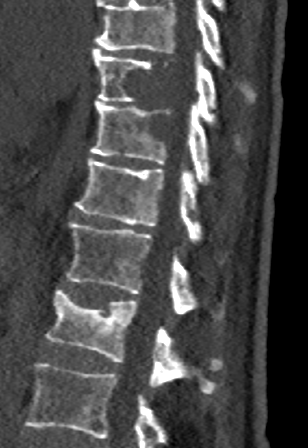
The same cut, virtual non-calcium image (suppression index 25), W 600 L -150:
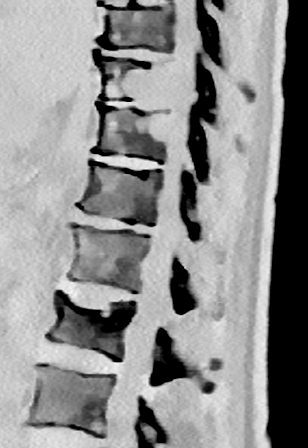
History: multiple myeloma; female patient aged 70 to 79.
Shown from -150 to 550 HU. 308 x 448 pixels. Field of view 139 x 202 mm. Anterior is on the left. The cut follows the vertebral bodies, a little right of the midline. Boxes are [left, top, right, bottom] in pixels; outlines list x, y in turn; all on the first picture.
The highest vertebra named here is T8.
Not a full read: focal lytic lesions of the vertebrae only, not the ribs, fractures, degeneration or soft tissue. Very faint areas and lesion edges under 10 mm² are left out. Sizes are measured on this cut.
Top picture: spine CT, sagittal reformat, conventional reconstruction; non-contrast, dual-layer spectral CT.
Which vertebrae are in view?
The image shows T8 to L2.
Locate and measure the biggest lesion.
33 mm focal osteolytic lesion, in 2 parts (size of the first), outline [158, 60, 162, 61, 164, 66, 178, 60, 189, 62, 191, 76, 185, 81, 171, 85, 153, 86, 148, 90, 148, 95, 143, 98, 127, 95, 122, 85, 125, 74, 139, 68, 149, 73, 153, 68, 153, 63] and [106, 80, 119, 96].
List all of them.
33 mm focal osteolytic lesion, in 2 parts (size of the first), outline [158, 60, 162, 61, 164, 66, 178, 60, 189, 62, 191, 76, 185, 81, 171, 85, 153, 86, 148, 90, 148, 95, 143, 98, 127, 95, 122, 85, 125, 74, 139, 68, 149, 73, 153, 68, 153, 63] and [106, 80, 119, 96].
8 mm focal osteolytic lesion, at [108, 120, 118, 136].
13 mm focal osteolytic lesion, outline [155, 114, 167, 115, 167, 122, 163, 129, 162, 140, 156, 140, 149, 132, 149, 118].
13 mm focal osteolytic lesion, outline [80, 235, 87, 235, 87, 239, 95, 247, 92, 251, 93, 257, 88, 257, 85, 260, 85, 263, 82, 263, 83, 257, 79, 252, 79, 247, 82, 242, 79, 237].
6 mm focal osteolytic lesion, at [90, 420, 102, 431].